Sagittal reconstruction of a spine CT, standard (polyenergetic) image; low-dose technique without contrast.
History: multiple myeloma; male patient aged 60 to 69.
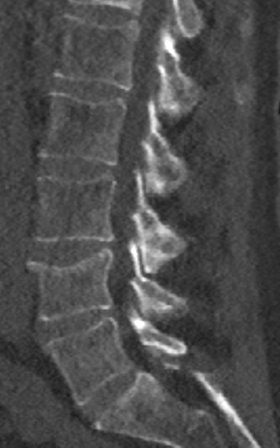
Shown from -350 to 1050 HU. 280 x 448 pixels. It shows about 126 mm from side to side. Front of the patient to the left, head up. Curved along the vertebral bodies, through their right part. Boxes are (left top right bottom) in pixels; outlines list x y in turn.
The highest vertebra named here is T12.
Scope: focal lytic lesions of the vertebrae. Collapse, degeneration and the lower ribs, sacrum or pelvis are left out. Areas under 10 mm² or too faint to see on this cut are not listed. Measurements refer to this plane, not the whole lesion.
The image shows T12 to L5.
Levels:
T12: (69 0 250 37)
L1: (54 15 245 117)
L2: (41 92 187 194)
L3: (37 172 183 272)
L4: (28 240 185 320)
L5: (45 315 186 404)
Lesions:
- 10 x 8 mm osteolytic lesion, at (68 105 88 121); about -20 HU inside.